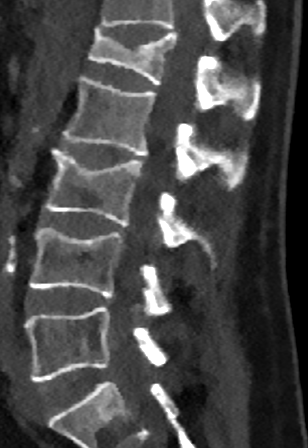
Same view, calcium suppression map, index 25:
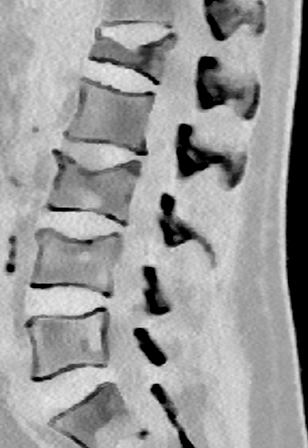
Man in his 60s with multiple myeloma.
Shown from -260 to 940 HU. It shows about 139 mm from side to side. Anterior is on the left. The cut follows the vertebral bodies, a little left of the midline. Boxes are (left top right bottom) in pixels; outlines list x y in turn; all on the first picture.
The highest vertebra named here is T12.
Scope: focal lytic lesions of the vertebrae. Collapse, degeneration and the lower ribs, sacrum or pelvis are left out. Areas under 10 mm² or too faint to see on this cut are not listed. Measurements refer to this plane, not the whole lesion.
Top picture: sagittal reconstruction of a spine CT, monoenergetic 40 keV image; low-dose technique without contrast.
Vertebrae in view: T12 to L5.
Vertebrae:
T12: (101 0 263 40); L1: (88 29 259 118); L2: (64 77 246 186); L3: (45 150 188 246); L4: (30 228 169 316); L5: (24 308 165 380)
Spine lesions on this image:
[{"label": "focal lytic lesion", "size": "6 x 4 mm", "location": "(151 61 159 72)"},
{"label": "focal lytic lesion", "size": "16 x 7 mm", "location": "(69 187 102 206)"},
{"label": "focal lytic lesion", "size": "10 x 6 mm", "location": "(88 331 100 351)"}]